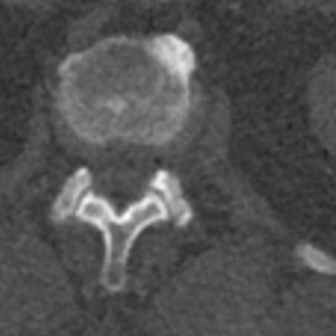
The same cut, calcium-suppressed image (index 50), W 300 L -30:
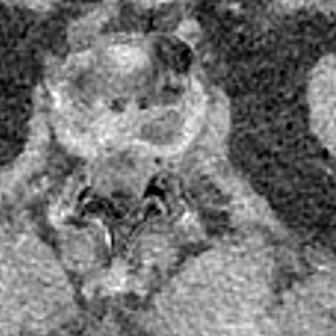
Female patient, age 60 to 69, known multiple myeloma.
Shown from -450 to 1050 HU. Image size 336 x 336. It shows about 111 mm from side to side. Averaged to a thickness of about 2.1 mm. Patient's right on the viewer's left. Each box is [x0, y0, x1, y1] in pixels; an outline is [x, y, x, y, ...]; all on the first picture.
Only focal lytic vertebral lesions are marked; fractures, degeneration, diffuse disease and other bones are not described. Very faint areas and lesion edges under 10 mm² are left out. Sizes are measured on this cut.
First image: transverse CT image centered on the spine, conventional reconstruction; unenhanced low-dose dual-energy scan.
The slice lies in the lumbar spine.
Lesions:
Focal lytic lesion, 5 x 4 mm, at [108, 268, 119, 283]. 14 x 9 mm focal lytic lesion, outline [113, 44, 126, 44, 140, 48, 149, 61, 148, 66, 139, 64, 132, 70, 122, 70, 120, 63, 108, 53].
Total: two focal lytic lesions. The largest measures 14 x 9 mm.